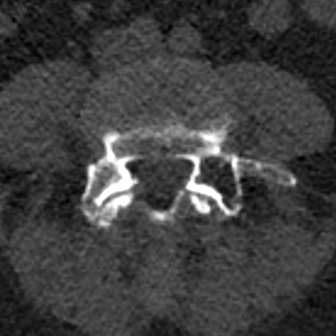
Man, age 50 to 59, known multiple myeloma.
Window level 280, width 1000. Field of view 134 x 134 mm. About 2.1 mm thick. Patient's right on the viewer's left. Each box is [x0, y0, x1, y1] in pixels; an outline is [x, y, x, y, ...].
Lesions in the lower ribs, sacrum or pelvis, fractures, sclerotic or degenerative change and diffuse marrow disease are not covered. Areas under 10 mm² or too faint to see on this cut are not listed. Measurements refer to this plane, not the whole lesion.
Axial CT of the spine, zoomed in, standard (polyenergetic) image; unenhanced low-dose dual-energy scan.
The slice lies in the lumbar spine.
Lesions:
Lytic lesion, 1.9 x 1.2 cm, outline [207, 159, 216, 160, 222, 167, 227, 164, 231, 170, 235, 190, 228, 202, 225, 202, 224, 196, 213, 183, 206, 183, 203, 180, 203, 173, 200, 168].